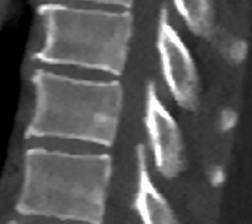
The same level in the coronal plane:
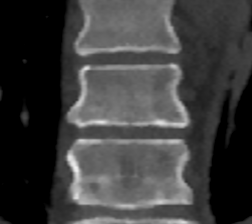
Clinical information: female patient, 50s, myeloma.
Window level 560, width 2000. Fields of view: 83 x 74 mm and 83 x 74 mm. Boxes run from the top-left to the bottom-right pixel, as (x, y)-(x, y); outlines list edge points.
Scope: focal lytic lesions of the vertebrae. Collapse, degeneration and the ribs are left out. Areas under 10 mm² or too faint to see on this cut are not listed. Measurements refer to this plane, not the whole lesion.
Spine CT, one level in sagittal and coronal reformats, monoenergetic 40 keV image; non-contrast, dual-layer spectral CT.
Thoracic spine.
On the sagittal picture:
No focal lytic lesion is marked on this image.
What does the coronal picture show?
No focal lytic lesion is marked on this image.